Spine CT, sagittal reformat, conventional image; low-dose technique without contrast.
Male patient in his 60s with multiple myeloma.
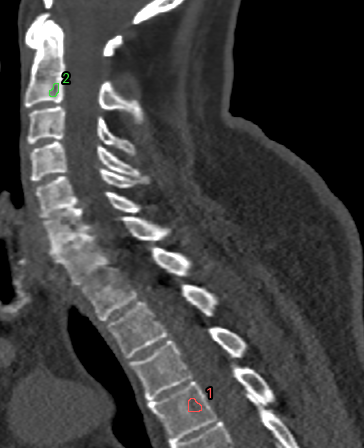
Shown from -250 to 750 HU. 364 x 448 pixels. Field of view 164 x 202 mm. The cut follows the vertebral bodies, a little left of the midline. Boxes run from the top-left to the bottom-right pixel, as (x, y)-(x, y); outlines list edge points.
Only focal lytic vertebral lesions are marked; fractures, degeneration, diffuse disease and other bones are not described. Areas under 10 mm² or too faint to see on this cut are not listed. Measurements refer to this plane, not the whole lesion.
The image shows C1 to T5.
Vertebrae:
C1: (26, 14)-(120, 55)
C2: (24, 20)-(142, 122)
C3: (28, 107)-(133, 152)
C4: (30, 143)-(148, 181)
C5: (37, 170)-(138, 217)
C6: (43, 191)-(139, 255)
C7: (54, 217)-(165, 284)
T1: (82, 247)-(189, 320)
T2: (108, 285)-(215, 357)
T3: (130, 328)-(246, 399)
T4: (149, 366)-(274, 444)
T5: (172, 405)-(298, 447)
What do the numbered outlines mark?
1. 6 mm focal lytic lesion, at (189, 399)-(200, 410).
2. 6 mm focal lytic lesion, at (50, 84)-(57, 95).